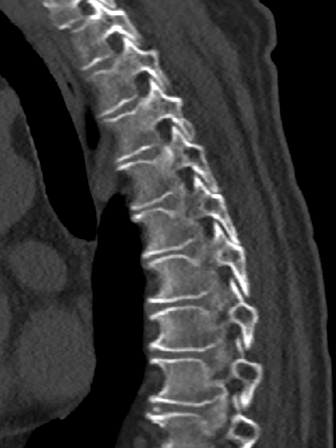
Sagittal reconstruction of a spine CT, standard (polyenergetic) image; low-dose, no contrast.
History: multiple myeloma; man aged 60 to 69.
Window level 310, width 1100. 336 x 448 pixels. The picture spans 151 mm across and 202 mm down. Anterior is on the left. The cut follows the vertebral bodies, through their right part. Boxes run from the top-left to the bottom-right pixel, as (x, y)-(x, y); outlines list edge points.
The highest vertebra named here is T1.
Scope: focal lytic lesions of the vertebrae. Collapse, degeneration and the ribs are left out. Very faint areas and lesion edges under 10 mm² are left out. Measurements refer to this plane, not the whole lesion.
Vertebrae in view: T1 to T10.
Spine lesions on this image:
No lytic lesion was outlined on this cut.